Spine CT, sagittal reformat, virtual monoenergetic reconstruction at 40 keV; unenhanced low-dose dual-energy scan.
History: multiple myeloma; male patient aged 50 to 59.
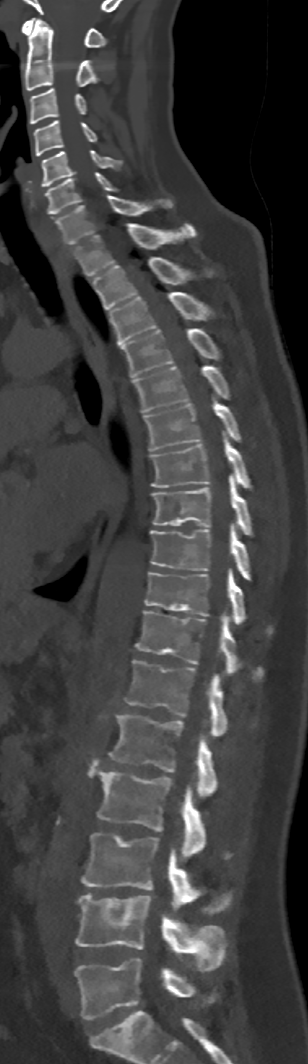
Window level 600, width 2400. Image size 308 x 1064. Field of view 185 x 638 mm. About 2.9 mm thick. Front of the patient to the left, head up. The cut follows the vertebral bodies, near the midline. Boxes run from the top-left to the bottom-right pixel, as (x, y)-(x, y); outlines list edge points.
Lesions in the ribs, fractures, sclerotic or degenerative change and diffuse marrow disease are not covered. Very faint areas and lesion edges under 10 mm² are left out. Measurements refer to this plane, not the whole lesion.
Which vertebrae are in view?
Vertebrae in view: C1 to L5.
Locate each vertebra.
C1: (21, 18)-(104, 47)
C2: (24, 18)-(97, 89)
C3: (29, 88)-(86, 122)
C4: (34, 121)-(96, 155)
C5: (42, 151)-(122, 186)
C6: (45, 173)-(117, 213)
C7: (55, 195)-(172, 243)
T1: (74, 224)-(196, 275)
T2: (92, 257)-(211, 308)
T3: (109, 292)-(212, 343)
T4: (122, 329)-(220, 377)
T5: (133, 366)-(230, 412)
T6: (143, 404)-(240, 450)
T7: (150, 434)-(251, 488)
T8: (152, 476)-(251, 534)
T9: (150, 525)-(249, 579)
T10: (145, 569)-(244, 624)
T11: (135, 611)-(262, 678)
T12: (124, 660)-(226, 736)
L1: (109, 716)-(217, 795)
L2: (97, 773)-(205, 856)
L3: (81, 833)-(231, 913)
L4: (75, 895)-(225, 970)
L5: (74, 958)-(210, 1019)
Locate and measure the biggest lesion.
Focal lytic lesion, 14 x 7 mm, at (161, 505)-(179, 520).
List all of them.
- Focal lytic lesion, 9 x 3 mm, at (32, 55)-(46, 60).
- Focal lytic lesion, 5 x 3 mm, at (65, 188)-(72, 192).
- Focal lytic lesion, 10 x 7 mm, at (79, 238)-(93, 250).
- Focal lytic lesion, 6 x 3 mm, at (203, 344)-(210, 351).
- Focal lytic lesion, 5 x 3 mm, at (176, 382)-(181, 389).
- Focal lytic lesion, 6 x 5 mm, at (193, 463)-(201, 472).
- Focal lytic lesion, 14 x 7 mm, at (161, 505)-(179, 520).
- Focal lytic lesion, 7 x 5 mm, at (192, 633)-(199, 642).